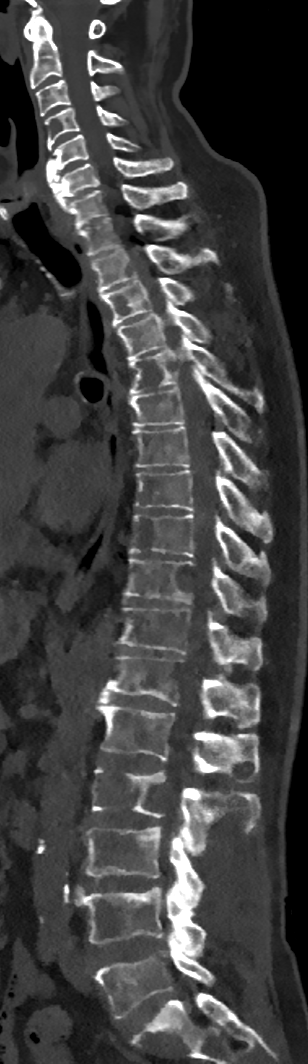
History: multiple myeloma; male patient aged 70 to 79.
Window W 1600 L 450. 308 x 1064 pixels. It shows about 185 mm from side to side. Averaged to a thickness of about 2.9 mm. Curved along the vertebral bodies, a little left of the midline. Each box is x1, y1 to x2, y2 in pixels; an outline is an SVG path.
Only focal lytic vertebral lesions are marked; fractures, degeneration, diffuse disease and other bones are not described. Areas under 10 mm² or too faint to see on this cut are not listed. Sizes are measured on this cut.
Sagittal reconstruction of a spine CT, 40 keV virtual monoenergetic image; low-dose, no contrast.
Vertebrae in view: C1 to L5.
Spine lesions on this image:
[{"label": "osteolytic lesion", "size": "1.2 x 0.8 cm", "location": "x1=50 y1=119 x2=62 y2=137"},
{"label": "osteolytic lesion", "size": "1.1 x 0.4 cm", "location": "x1=95 y1=198 x2=104 y2=213"},
{"label": "osteolytic lesion", "size": "0.7 x 0.5 cm", "location": "x1=125 y1=266 x2=132 y2=276"},
{"label": "osteolytic lesion", "size": "1.3 x 0.9 cm", "location": "x1=113 y1=295 x2=130 y2=315"},
{"label": "osteolytic lesion", "size": "0.6 x 0.3 cm", "location": "x1=131 y1=287 x2=136 y2=294"},
{"label": "osteolytic lesion", "size": "1.7 x 1.2 cm", "location": "outline M129 327H135L138 331H143L140 335V342L143 343L144 346L141 350H139L136 353H133L132 342L134 340L128 337L122 331L123 329Z"},
{"label": "osteolytic lesion", "size": "1.9 x 1.6 cm", "location": "x1=136 y1=360 x2=163 y2=388"},
{"label": "osteolytic lesion", "size": "0.8 x 0.6 cm", "location": "x1=165 y1=360 x2=176 y2=371"},
{"label": "osteolytic lesion", "size": "0.7 x 0.4 cm", "location": "x1=172 y1=395 x2=179 y2=406"},
{"label": "osteolytic lesion", "size": "0.8 x 0.5 cm", "location": "x1=143 y1=434 x2=151 y2=446"},
{"label": "osteolytic lesion", "size": "1.5 x 0.8 cm", "location": "x1=140 y1=476 x2=157 y2=500"},
{"label": "osteolytic lesion", "size": "2.0 x 0.9 cm", "location": "x1=138 y1=518 x2=153 y2=549"},
{"label": "osteolytic lesion", "size": "1.8 x 1.0 cm", "location": "x1=175 y1=564 x2=192 y2=593"},
{"label": "osteolytic lesion", "size": "1.6 x 1.1 cm", "location": "x1=127 y1=611 x2=148 y2=635"},
{"label": "osteolytic lesion", "size": "1.1 x 0.8 cm", "location": "x1=142 y1=673 x2=157 y2=687"},
{"label": "osteolytic lesion", "size": "1.2 x 1.0 cm", "location": "x1=235 y1=761 x2=254 y2=777"},
{"label": "osteolytic lesion", "size": "2.9 x 2.0 cm", "location": "seen as 2 separate areas, of which the first was measured, outline M103 773L123 775L131 784H138L139 796L137 803L129 808L123 805L102 806L97 804V779L99 774Z and x1=143 y1=785 x2=161 y2=811"},
{"label": "osteolytic lesion", "size": "3.0 x 1.8 cm", "location": "outline M111 832L116 833V836L133 834L135 840L138 842L137 849L127 851L125 854L122 851L118 855L114 854L112 856L114 861L110 864H105L102 860L99 864H95L98 858L97 854L100 853L99 849H95V841L102 837H108Z"},
{"label": "osteolytic lesion", "size": "2.4 x 1.8 cm", "location": "seen as 2 separate areas, of which the first was measured, outline M101 899L110 903L114 908L120 907L122 909L119 914L125 921L124 926L119 934L113 937L100 938L97 929L95 905Z and x1=134 y1=905 x2=156 y2=929"},
{"label": "osteolytic lesion", "size": "0.7 x 0.5 cm", "location": "x1=105 y1=979 x2=114 y2=988"}]